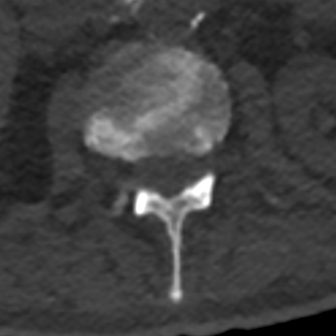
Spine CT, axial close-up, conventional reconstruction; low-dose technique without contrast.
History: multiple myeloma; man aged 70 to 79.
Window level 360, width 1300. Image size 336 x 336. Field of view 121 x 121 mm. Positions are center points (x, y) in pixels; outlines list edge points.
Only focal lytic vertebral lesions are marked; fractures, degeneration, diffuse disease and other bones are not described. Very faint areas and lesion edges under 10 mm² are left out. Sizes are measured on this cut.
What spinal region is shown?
Lumbar spine.
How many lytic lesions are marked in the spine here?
No lytic lesion is recorded on this cut.